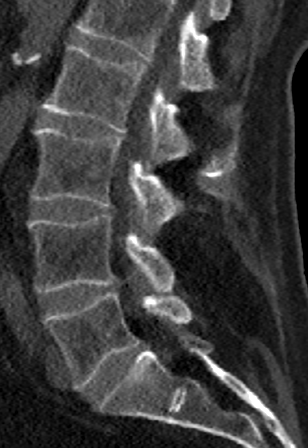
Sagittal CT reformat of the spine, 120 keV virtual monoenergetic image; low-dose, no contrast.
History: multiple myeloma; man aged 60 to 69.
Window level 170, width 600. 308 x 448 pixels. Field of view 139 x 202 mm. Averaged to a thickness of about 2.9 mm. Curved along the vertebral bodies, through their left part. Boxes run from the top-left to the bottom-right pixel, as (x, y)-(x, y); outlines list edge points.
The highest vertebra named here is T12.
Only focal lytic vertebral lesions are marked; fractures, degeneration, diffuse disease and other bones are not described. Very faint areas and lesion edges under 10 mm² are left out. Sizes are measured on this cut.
Levels shown: T12 to L5.
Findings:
[{"label": "focal osteolytic lesion", "size": "partly visible", "location": "outline (100, 0) (164, 0) (166, 10) (162, 16) (153, 21) (145, 36) (120, 39) (114, 27) (104, 24) (104, 2)"},
{"label": "focal osteolytic lesion", "size": "6 by 4 mm", "location": "(63, 175)-(71, 186)"}]